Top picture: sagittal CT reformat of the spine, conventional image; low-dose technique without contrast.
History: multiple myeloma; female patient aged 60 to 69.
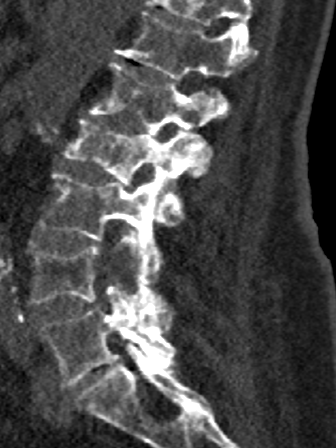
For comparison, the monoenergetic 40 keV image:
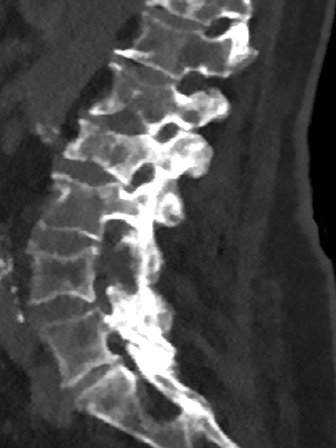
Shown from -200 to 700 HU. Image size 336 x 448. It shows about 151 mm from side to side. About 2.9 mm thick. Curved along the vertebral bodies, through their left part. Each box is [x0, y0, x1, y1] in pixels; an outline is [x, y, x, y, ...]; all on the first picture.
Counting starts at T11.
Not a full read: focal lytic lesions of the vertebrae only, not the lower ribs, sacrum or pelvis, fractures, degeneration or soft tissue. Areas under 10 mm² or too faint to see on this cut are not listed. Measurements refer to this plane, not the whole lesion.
Vertebrae in view: T11 to L5.
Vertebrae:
T11: [146, 0, 252, 52]
T12: [114, 12, 256, 116]
L1: [89, 63, 226, 175]
L2: [63, 120, 211, 224]
L3: [40, 174, 162, 282]
L4: [29, 231, 171, 327]
L5: [42, 288, 175, 384]
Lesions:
Focal lytic lesion, partly visible, outline [206, 0, 233, 0, 233, 2, 221, 6, 219, 11, 210, 16, 210, 19, 200, 20, 197, 16, 197, 12, 206, 5]; mean about 80 HU. 21 mm focal lytic lesion, at [176, 35, 219, 67]; mean about 30 HU. 13 mm focal lytic lesion, at [54, 266, 79, 283]; mean about 0 HU. Focal lytic lesion, 8 mm, at [72, 333, 87, 344].
Total: four focal lytic lesions.